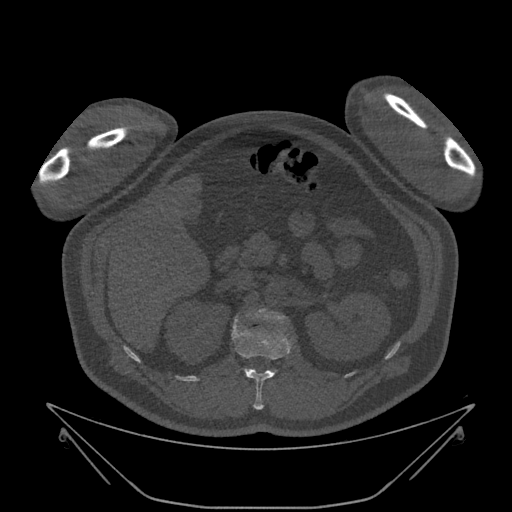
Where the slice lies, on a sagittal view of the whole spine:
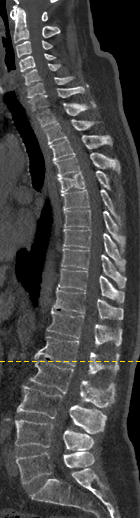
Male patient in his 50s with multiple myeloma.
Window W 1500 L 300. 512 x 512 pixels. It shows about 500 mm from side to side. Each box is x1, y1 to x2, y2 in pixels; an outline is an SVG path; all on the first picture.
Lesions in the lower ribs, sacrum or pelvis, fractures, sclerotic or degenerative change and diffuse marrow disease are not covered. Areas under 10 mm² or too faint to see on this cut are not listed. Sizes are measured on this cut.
First image: transverse CT image of the body, conventional reconstruction; non-contrast, dual-layer spectral CT.
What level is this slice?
The slice cuts parts of L1 and L2.
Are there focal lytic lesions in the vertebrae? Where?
No focal lytic lesion is marked on this image.